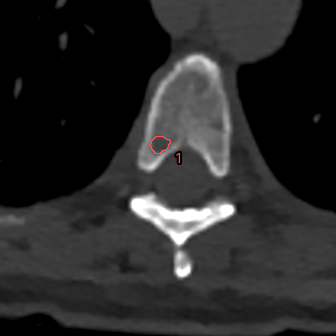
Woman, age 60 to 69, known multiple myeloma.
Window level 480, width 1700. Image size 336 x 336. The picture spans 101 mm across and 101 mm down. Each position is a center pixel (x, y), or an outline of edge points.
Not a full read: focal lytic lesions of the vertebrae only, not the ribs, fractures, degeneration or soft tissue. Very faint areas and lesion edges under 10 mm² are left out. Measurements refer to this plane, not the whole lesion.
Axial CT slice, enlarged on the vertebra, 40 keV virtual monoenergetic image; unenhanced low-dose dual-energy scan.
Thoracic spine.
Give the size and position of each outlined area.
1. 6 mm focal lytic lesion, at center (160, 144).